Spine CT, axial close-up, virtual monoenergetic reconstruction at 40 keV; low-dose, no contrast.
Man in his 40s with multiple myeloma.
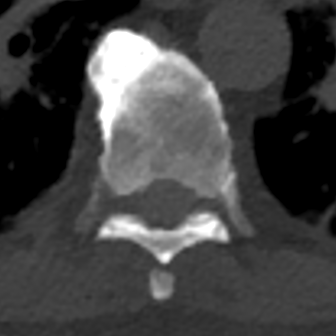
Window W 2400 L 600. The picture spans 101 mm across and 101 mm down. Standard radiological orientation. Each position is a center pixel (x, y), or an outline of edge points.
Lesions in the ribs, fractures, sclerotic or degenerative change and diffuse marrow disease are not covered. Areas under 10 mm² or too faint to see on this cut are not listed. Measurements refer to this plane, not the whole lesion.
The slice lies in the thoracic spine.
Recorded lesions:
No lytic lesion is recorded on this cut.